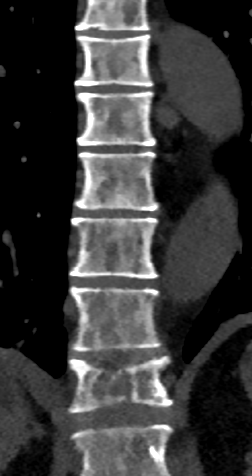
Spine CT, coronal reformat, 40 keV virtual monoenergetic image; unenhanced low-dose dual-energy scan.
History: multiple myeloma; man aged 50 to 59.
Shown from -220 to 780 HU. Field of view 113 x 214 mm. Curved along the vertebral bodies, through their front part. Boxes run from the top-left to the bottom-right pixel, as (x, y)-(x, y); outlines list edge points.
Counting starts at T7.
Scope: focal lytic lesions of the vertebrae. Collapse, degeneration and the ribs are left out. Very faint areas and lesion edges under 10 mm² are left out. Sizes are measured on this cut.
The image shows T7 to L2.
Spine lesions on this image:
Osteolytic lesion, 10 mm, at (123, 3)-(137, 24). 8 mm osteolytic lesion, at (91, 58)-(98, 76). 9 mm osteolytic lesion, at (109, 61)-(116, 79). 8 mm osteolytic lesion, at (109, 110)-(118, 126). 13 mm osteolytic lesion, at (101, 174)-(116, 202). Osteolytic lesion, 6 mm, at (134, 178)-(145, 189). Osteolytic lesion, 13 mm, seen as 2 separate areas, of which the first was measured, (107, 243)-(116, 270) and (86, 223)-(94, 250). Osteolytic lesion, 6 mm, at (134, 260)-(139, 272). 13 mm osteolytic lesion, seen as 3 separate areas, of which the first was measured, outline (123, 371) (130, 374) (130, 378) (128, 379) (129, 382) (132, 383) (130, 395) (128, 398) (124, 395) (111, 396) (111, 381), outline (138, 371) (147, 371) (151, 373) (149, 386) (155, 388) (155, 391) (150, 393) (153, 398) (140, 398) (138, 394) (138, 381) (135, 377) and (95, 373)-(110, 398). 12 mm osteolytic lesion, at (133, 431)-(149, 456).
In all, ten osteolytic lesions on this image.